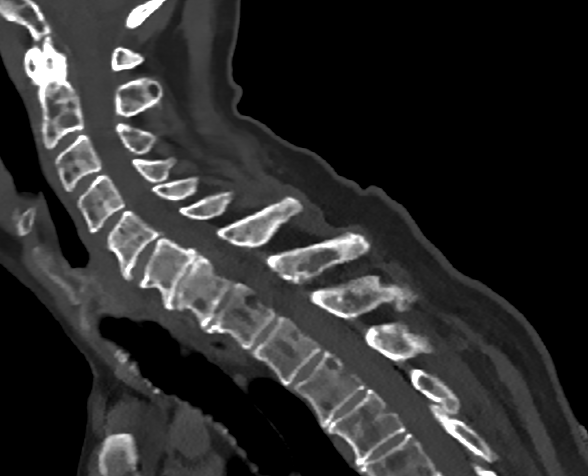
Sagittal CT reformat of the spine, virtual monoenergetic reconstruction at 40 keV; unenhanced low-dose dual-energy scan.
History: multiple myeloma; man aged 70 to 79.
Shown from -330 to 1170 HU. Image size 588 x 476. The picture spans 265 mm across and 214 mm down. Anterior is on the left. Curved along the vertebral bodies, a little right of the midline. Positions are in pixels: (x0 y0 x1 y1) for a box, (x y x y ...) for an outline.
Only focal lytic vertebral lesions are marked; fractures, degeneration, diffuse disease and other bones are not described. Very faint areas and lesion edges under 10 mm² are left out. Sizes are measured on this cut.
The image shows C1 to T5.
Levels:
C1: (25 47 143 81); C2: (38 40 161 146); C3: (56 124 156 189); C4: (77 160 172 231); C5: (108 177 198 278); C6: (140 193 230 308); C7: (175 197 300 327); T1: (208 235 367 348); T2: (253 277 411 385); T3: (294 324 421 426); T4: (329 370 458 462); T5: (362 406 495 475)
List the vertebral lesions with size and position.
9 x 5 mm focal lytic lesion, in 2 parts (size of the first), (58 115 78 126) and (47 98 61 118). Focal lytic lesion, 5 x 4 mm, at (66 152 74 160). Focal lytic lesion, 10 x 4 mm, at (84 199 95 219). Focal lytic lesion, 6 x 5 mm, at (194 298 206 309). 10 x 4 mm focal lytic lesion, in 2 parts (size of the first), (236 310 253 324) and (244 295 256 307). Focal lytic lesion, 10 x 6 mm, at (275 340 293 357). Focal lytic lesion, 5 x 4 mm, at (322 402 331 410). Focal lytic lesion, 6 x 4 mm, at (327 359 337 369). Focal lytic lesion, 20 x 10 mm, outline (364 406 369 407 374 414 371 423 378 432 378 439 371 442 366 450 360 448 357 444 364 436 364 430 367 425 362 421 363 415 360 413 360 410). 6 x 3 mm focal lytic lesion, at (422 378 432 387). 10 x 8 mm focal lytic lesion, at (386 452 406 469).
Total: eleven focal lytic lesions. The largest measures 20 x 10 mm.